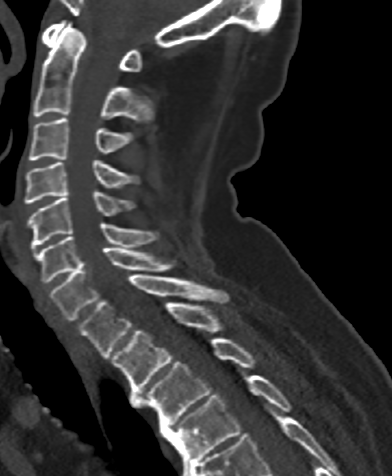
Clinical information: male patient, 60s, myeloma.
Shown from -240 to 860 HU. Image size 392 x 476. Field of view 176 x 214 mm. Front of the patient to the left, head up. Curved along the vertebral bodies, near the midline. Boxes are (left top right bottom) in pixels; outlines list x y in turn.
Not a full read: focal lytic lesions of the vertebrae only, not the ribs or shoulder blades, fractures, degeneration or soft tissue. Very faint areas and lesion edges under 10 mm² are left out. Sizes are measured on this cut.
Spine CT, sagittal reformat, standard (polyenergetic) image; low-dose technique without contrast.
Levels shown: C1 to T5.
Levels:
C1: (42 21 141 71)
C2: (34 23 152 120)
C3: (29 118 132 159)
C4: (25 160 137 203)
C5: (27 191 133 247)
C6: (34 223 158 282)
C7: (49 247 170 319)
T1: (79 275 228 357)
T2: (112 303 220 401)
T3: (134 338 254 430)
T4: (162 375 291 475)
T5: (196 411 336 475)
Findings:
[{"label": "focal osteolytic lesion", "size": "6 mm", "location": "(113 97 126 108)"}]